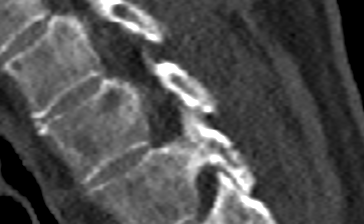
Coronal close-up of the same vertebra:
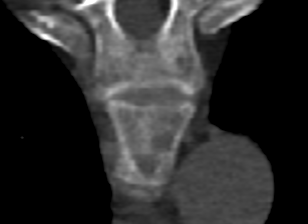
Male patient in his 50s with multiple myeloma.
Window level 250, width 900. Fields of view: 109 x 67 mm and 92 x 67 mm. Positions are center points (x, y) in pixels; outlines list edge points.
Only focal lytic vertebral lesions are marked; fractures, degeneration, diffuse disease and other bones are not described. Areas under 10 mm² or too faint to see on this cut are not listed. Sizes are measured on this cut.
Sagittal and coronal CT close-ups of one vertebra, conventional image; unenhanced low-dose dual-energy scan.
The pictures show the thoracic spine.
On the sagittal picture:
- 7 x 4 mm focal lytic lesion, in 2 parts (size of the first), center (39, 54) and center (43, 98).
- 10 x 6 mm focal lytic lesion, at center (86, 146).
- 8 x 5 mm focal lytic lesion, at center (109, 101).
- 7 x 5 mm focal lytic lesion, at center (139, 189).
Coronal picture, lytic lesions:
11 x 4 mm focal lytic lesion, at center (112, 79).
7 x 6 mm focal lytic lesion, in 2 parts (size of the first), center (147, 164) and center (163, 141).